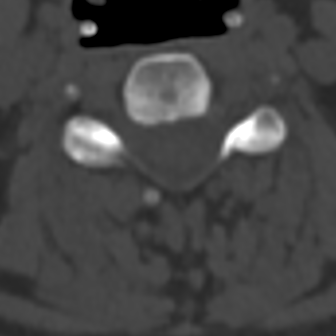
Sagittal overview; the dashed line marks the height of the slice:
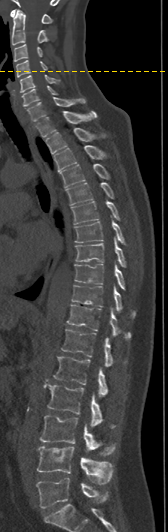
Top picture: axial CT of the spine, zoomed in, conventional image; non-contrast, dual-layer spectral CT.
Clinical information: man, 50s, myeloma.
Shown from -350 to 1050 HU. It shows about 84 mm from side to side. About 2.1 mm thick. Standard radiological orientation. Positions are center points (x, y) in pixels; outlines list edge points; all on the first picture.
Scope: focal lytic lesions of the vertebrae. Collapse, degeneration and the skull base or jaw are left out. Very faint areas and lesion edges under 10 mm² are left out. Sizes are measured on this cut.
Levels in the slice: C4 and C5.
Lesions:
No lytic lesion was outlined on this cut.